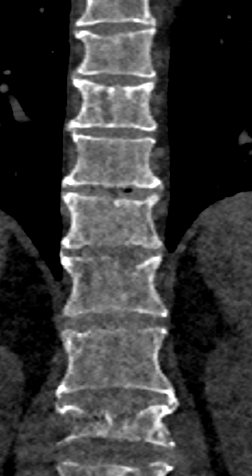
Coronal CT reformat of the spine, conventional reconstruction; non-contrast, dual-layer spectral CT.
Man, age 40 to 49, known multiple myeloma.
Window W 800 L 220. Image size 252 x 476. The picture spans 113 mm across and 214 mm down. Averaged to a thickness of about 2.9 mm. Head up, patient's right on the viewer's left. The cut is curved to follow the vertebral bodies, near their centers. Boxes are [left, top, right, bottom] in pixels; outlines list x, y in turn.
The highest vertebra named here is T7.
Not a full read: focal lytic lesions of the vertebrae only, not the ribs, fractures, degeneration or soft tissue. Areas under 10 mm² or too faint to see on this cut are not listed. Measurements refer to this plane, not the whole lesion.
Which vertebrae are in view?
Vertebrae in view: T7 to L3.
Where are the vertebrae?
T7: [77, 0, 155, 24]; T8: [75, 29, 155, 76]; T9: [69, 79, 157, 129]; T10: [62, 135, 161, 187]; T11: [62, 194, 161, 248]; T12: [60, 256, 168, 315]; L1: [56, 328, 174, 401]; L2: [58, 403, 176, 445]; L3: [58, 463, 172, 475]
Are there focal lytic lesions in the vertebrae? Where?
- Partly shown lytic lesion, at [121, 0, 139, 15].
- 14 x 5 mm lytic lesion, at [100, 90, 111, 121]; attenuation near 90 HU.
- 17 x 6 mm lytic lesion, at [77, 201, 114, 214]; attenuation near 160 HU.
- 6 x 3 mm lytic lesion, at [82, 227, 89, 239].
- 6 x 4 mm lytic lesion, at [136, 370, 149, 380].
- 15 x 8 mm lytic lesion, outline [88, 410, 92, 410, 95, 414, 102, 416, 102, 419, 90, 422, 82, 428, 79, 428, 74, 421, 69, 419, 69, 414, 74, 418, 80, 418]; attenuation near 50 HU.
- Partly shown lytic lesion, at [140, 465, 152, 475].